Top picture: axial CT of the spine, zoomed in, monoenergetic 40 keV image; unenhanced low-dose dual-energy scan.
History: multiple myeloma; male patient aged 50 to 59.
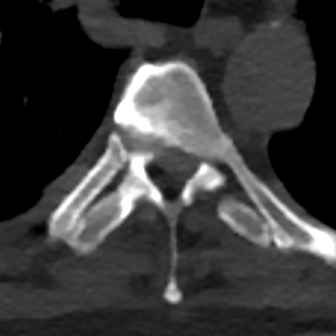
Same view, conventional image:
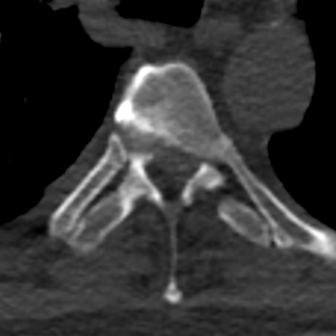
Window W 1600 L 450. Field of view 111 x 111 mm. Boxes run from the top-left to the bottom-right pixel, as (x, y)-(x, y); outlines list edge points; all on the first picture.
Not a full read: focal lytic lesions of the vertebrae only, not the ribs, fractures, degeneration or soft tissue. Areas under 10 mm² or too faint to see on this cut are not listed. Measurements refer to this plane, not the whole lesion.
Thoracic spine.
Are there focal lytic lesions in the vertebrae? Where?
No focal lytic lesion is marked on this image.